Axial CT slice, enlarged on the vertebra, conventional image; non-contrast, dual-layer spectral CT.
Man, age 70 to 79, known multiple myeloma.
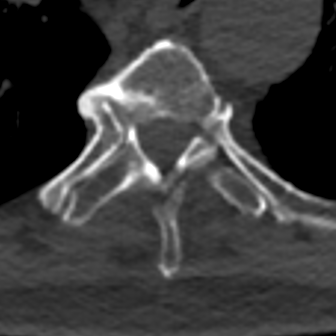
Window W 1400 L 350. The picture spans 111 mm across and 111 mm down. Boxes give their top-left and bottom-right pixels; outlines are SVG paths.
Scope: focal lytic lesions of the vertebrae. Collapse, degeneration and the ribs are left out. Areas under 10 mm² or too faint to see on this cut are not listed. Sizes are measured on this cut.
Thoracic spine.
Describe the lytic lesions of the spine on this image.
[{"label": "lytic lesion", "size": "12 mm", "location": "x1=164 y1=60 x2=199 y2=83"}]